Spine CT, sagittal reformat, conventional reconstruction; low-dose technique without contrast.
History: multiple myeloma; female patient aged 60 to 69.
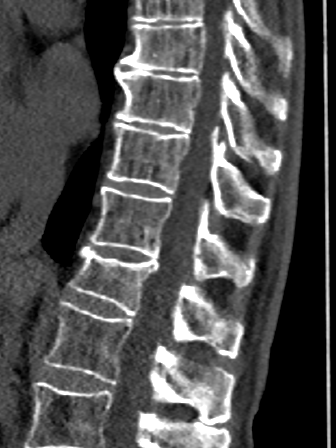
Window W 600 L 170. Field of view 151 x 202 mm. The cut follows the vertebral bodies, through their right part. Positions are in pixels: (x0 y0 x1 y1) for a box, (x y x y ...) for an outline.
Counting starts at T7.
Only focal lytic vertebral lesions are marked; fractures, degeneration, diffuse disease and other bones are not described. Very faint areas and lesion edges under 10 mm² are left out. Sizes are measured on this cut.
Levels shown: T7 to L2.
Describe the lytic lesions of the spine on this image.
| Finding | Size | Location |
|---|---|---|
| focal lytic lesion | partly visible | seen as 3 separate areas, (142 0 154 16), (159 0 165 12) and (171 3 180 14) |
| focal lytic lesion | 12 x 7 mm | (148 33 163 58) |
| focal lytic lesion | 6 x 4 mm | (180 54 189 66) |
| focal lytic lesion | 14 x 5 mm | seen as 3 separate areas, of which the first was measured, (136 86 152 113), (168 92 182 104) and (158 99 165 109) |
| focal lytic lesion | 21 x 6 mm | (120 131 132 176) |
| focal lytic lesion | 6 x 4 mm | (142 144 150 155) |
| focal lytic lesion | 20 x 7 mm | outline (119 198 122 198 124 203 121 207 121 217 113 217 115 221 113 228 106 236 107 239 104 239 102 232 106 225 105 216 114 208 117 199) |
| focal lytic lesion | 5 x 2 mm | (149 239 154 249) |
| focal lytic lesion | 9 x 5 mm | (86 272 98 290) |
| focal lytic lesion | 9 x 7 mm | seen as 2 separate areas, of which the first was measured, (78 343 95 357) and (90 355 97 369) |
| focal lytic lesion | 4 x 3 mm | (36 436 43 444) |
| focal lytic lesion | 18 x 12 mm | (44 396 70 435) |